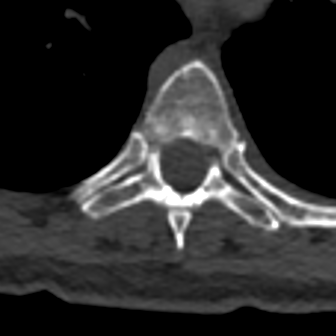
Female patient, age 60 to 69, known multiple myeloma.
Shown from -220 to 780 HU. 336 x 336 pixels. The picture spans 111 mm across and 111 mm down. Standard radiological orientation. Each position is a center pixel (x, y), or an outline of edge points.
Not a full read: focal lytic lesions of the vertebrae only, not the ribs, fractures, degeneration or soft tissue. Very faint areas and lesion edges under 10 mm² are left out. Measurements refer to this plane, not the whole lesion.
Axial CT of the spine, zoomed in, standard (polyenergetic) image; unenhanced low-dose dual-energy scan.
Thoracic spine.
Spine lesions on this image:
No lytic lesion is recorded on this cut.